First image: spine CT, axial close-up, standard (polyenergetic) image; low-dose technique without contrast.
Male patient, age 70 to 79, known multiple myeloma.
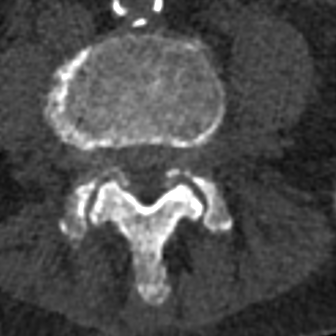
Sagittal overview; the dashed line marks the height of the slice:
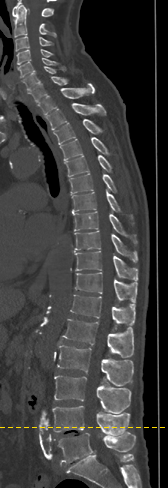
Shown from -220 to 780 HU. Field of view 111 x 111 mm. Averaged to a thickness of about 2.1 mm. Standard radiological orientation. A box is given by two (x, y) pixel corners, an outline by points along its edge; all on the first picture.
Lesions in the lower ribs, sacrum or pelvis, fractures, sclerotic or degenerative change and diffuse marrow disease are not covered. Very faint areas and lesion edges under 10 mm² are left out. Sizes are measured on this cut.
The slice cuts parts of L4 and L5.
L4 lies at (45, 32)-(225, 302).
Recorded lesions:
No lytic lesion is recorded on this cut.